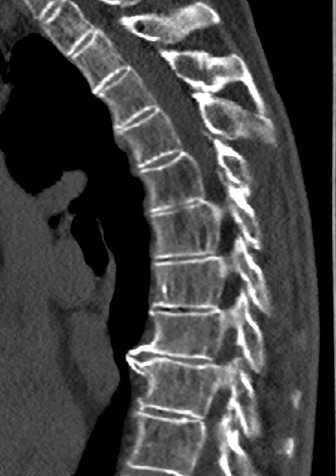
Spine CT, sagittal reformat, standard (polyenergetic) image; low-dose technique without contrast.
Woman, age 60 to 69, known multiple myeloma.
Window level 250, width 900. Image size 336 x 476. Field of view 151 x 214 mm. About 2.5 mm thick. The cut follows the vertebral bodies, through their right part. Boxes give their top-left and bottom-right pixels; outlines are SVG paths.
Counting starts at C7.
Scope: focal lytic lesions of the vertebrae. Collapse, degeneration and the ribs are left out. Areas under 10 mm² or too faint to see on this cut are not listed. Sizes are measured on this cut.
Levels shown: C7 to T10.
Findings:
[{"label": "lytic lesion", "size": "7 by 2 mm", "location": "x1=59 y1=36 x2=73 y2=41"},
{"label": "lytic lesion", "size": "16 by 8 mm", "location": "outline M185 59H190L196 66L209 72L211 76L207 80L187 76L179 70V62Z", "density": "attenuation near 30 HU"},
{"label": "lytic lesion", "size": "14 by 7 mm", "location": "outline M184 159L191 165L187 171L191 177L187 189H185L180 182L176 168Z", "density": "attenuation near -10 HU"},
{"label": "lytic lesion", "size": "8 by 5 mm", "location": "x1=174 y1=213 x2=185 y2=229"},
{"label": "lytic lesion", "size": "11 by 3 mm", "location": "x1=200 y1=226 x2=206 y2=249"}]